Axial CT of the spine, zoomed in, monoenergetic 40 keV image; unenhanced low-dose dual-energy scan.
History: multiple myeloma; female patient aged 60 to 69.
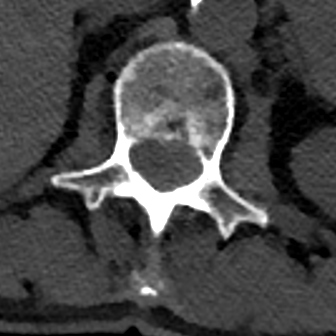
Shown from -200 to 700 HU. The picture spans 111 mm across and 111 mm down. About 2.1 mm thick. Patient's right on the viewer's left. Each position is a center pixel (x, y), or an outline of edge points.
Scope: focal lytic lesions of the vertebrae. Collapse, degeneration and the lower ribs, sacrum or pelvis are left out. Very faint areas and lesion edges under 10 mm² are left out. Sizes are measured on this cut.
Lumbar spine.
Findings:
[{"label": "osteolytic lesion", "size": "0.8 x 0.4 cm", "location": "center (213, 90)"}]